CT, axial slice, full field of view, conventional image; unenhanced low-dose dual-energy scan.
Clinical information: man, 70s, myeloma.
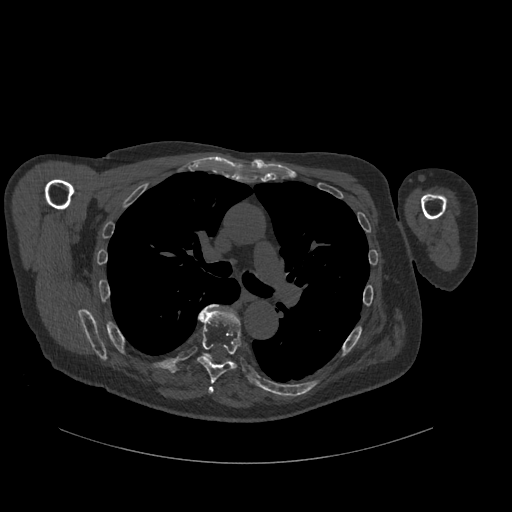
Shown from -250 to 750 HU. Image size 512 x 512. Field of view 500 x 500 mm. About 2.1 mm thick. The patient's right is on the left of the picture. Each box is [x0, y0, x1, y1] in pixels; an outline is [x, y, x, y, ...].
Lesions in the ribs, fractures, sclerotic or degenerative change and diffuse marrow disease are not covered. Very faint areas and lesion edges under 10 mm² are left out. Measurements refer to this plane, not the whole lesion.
Region: thoracic spine.
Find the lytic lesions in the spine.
35 mm focal lytic lesion, outline [220, 323, 224, 327, 227, 325, 228, 326, 227, 331, 225, 333, 226, 336, 232, 336, 234, 332, 236, 332, 236, 337, 234, 337, 230, 341, 231, 349, 229, 349, 226, 344, 221, 344, 220, 342, 211, 343, 207, 346, 207, 338, 205, 334, 205, 332, 208, 331, 206, 327, 207, 324, 217, 327]. 6 mm focal lytic lesion, at [223, 364, 228, 368].
Summary: two focal lytic lesions. Largest: 35 mm.